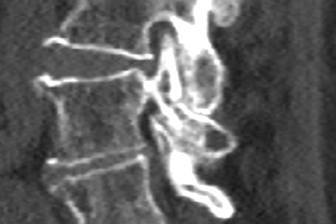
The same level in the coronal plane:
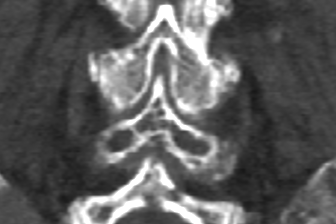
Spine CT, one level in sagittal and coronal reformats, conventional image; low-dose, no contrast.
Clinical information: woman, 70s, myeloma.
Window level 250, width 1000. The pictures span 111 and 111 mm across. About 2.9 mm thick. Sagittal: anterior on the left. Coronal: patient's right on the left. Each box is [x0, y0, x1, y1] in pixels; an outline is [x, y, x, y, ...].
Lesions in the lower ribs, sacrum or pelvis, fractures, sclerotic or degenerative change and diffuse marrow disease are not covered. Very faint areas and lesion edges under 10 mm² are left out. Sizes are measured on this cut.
Region: lumbar spine.
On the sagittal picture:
Lytic lesion, partly visible, seen as 3 separate areas, [105, 0, 145, 24], outline [91, 4, 98, 7, 95, 14, 98, 21, 95, 30, 98, 35, 91, 42, 88, 36, 75, 39, 72, 37, 72, 31, 73, 29, 79, 32, 84, 30, 81, 14] and [105, 25, 133, 48]; about 10 HU inside.
Lytic lesion, 18 x 11 mm, seen as 2 separate areas, of which the first was measured, outline [92, 92, 97, 94, 102, 109, 108, 112, 115, 110, 107, 121, 113, 127, 113, 133, 104, 146, 94, 141, 93, 132, 81, 114, 87, 105, 87, 97] and [111, 91, 123, 104]; about 20 HU inside.
Lytic lesion, 6 x 5 mm, at [208, 131, 225, 148].
Lytic lesion, 11 x 6 mm, at [67, 185, 92, 211]; about 10 HU inside.
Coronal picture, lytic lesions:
Lytic lesion, 8 x 6 mm, at [109, 130, 129, 149].
Lytic lesion, 16 x 5 mm, seen as 2 separate areas, of which the first was measured, outline [167, 123, 193, 139, 205, 143, 206, 148, 199, 153, 193, 153, 180, 147, 175, 142, 171, 129, 162, 126] and [142, 120, 155, 129]; about 20 HU inside.
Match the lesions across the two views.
The lesion at [208, 131, 225, 148] (sagittal) is the one at [109, 130, 129, 149] (coronal): 6 mm front to back, 7 mm side to side, 6 mm tall.